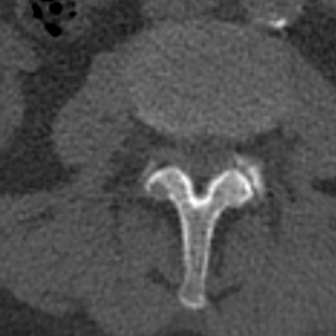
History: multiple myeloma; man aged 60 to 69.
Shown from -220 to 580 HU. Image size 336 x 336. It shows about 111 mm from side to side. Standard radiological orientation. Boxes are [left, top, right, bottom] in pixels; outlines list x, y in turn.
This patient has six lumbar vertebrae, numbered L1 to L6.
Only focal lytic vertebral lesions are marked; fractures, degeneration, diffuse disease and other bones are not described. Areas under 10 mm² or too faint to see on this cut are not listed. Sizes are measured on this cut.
Axial CT of the spine, zoomed in, virtual monoenergetic reconstruction at 120 keV; low-dose, no contrast.
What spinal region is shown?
The slice lies in the lumbar spine.
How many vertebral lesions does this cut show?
No lytic lesion is recorded on this cut.